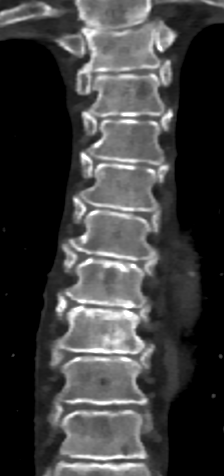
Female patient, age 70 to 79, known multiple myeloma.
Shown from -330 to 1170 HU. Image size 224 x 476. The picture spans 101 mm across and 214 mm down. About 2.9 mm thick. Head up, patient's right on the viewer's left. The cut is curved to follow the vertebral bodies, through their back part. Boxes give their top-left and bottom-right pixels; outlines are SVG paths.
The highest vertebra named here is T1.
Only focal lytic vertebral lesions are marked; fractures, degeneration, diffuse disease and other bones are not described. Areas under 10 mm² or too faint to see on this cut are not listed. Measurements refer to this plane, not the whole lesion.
Coronal reconstruction of a spine CT, monoenergetic 40 keV image; unenhanced low-dose dual-energy scan.
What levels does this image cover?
Vertebrae in view: T1 to T11.
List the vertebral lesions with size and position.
Lytic lesion, 8 by 5 mm, at x1=136 y1=83 x2=148 y2=98.
Lytic lesion, 8 by 6 mm, at x1=83 y1=238 x2=100 y2=250.
Lytic lesion, 10 by 5 mm, at x1=103 y1=269 x2=113 y2=291.
Lytic lesion, 5 by 3 mm, at x1=125 y1=340 x2=135 y2=348.
Lytic lesion, 9 by 5 mm, at x1=99 y1=418 x2=109 y2=436.
Lytic lesion, 4 by 3 mm, at x1=121 y1=445 x2=128 y2=454.